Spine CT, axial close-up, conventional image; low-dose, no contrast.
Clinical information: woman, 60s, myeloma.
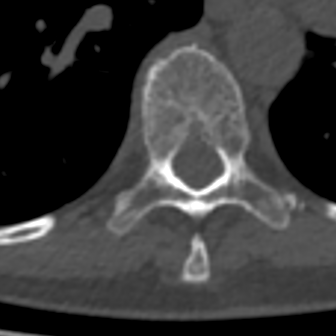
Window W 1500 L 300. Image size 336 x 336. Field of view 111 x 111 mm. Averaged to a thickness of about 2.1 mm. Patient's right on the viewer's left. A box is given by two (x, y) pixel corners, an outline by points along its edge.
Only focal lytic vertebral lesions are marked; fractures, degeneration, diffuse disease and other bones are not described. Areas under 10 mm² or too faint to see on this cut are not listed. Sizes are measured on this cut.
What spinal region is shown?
The slice lies in the thoracic spine.
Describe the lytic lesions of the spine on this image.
6 by 5 mm lytic lesion, at (171, 56)-(187, 74).
6 by 5 mm lytic lesion, at (225, 136)-(241, 152).